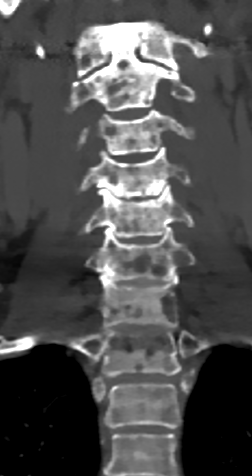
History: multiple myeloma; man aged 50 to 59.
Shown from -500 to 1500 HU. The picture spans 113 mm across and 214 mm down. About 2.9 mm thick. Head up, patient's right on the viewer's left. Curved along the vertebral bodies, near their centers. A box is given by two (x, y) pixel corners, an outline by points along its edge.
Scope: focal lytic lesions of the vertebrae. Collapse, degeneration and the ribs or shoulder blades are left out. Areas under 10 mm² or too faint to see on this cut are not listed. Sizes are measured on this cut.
Coronal reconstruction of a spine CT, monoenergetic 40 keV image; unenhanced low-dose dual-energy scan.
Levels shown: C1 to T3.
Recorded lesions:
| Finding | Size | Location |
|---|---|---|
| lytic lesion | 9 by 5 mm | in 2 parts (size of the first), (108, 80)-(123, 94) and (110, 99)-(122, 103) |
| lytic lesion | 5 by 4 mm | (106, 126)-(115, 135) |
| lytic lesion | 7 by 5 mm | (104, 171)-(115, 183) |
| lytic lesion | 19 by 8 mm | outline (143, 255) (150, 259) (152, 265) (163, 265) (165, 267) (165, 273) (163, 275) (156, 275) (153, 273) (150, 266) (147, 266) (146, 269) (141, 272) (136, 271) (132, 267) (124, 266) (124, 263) (130, 262) |
| lytic lesion | 6 by 3 mm | (108, 307)-(120, 313) |
| lytic lesion | 13 by 6 mm | (161, 294)-(174, 321) |
| lytic lesion | 5 by 3 mm | (124, 342)-(132, 351) |
| lytic lesion | 6 by 4 mm | in 2 parts (size of the first), (146, 346)-(154, 359) and (156, 337)-(165, 344) |
| lytic lesion | 6 by 4 mm | (112, 411)-(121, 421) |
| lytic lesion | 6 by 4 mm | (162, 409)-(171, 420) |
| lytic lesion | 8 by 6 mm | (111, 459)-(127, 472) |
| lytic lesion | 7 by 3 mm | (161, 451)-(168, 465) |